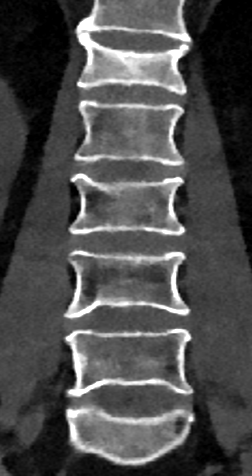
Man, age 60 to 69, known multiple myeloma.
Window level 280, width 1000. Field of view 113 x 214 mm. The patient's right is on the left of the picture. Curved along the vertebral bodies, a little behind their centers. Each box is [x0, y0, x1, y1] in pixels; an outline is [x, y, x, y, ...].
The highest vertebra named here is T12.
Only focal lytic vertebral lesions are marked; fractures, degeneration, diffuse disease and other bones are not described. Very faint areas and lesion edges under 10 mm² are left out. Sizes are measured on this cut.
Coronal reconstruction of a spine CT, monoenergetic 40 keV image; low-dose, no contrast.
Levels shown: T12 to L5.
Recorded lesions:
[{"label": "focal lytic lesion", "size": "10 by 5 mm", "location": "[92, 114, 103, 134]"},
{"label": "focal lytic lesion", "size": "14 by 10 mm", "location": "outline [93, 192, 103, 192, 104, 195, 115, 199, 98, 205, 97, 210, 99, 212, 103, 210, 101, 214, 94, 214, 85, 208, 89, 202, 86, 196]"},
{"label": "focal lytic lesion", "size": "8 by 3 mm", "location": "[134, 216, 151, 222]"},
{"label": "focal lytic lesion", "size": "5 by 4 mm", "location": "[158, 199, 166, 207]"},
{"label": "focal lytic lesion", "size": "11 by 6 mm", "location": "[82, 273, 96, 297]"},
{"label": "focal lytic lesion", "size": "13 by 7 mm", "location": "[137, 265, 165, 280]"},
{"label": "focal lytic lesion", "size": "6 by 3 mm", "location": "[165, 365, 176, 372]"}]